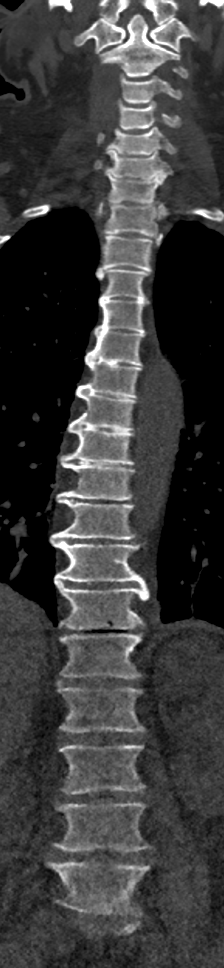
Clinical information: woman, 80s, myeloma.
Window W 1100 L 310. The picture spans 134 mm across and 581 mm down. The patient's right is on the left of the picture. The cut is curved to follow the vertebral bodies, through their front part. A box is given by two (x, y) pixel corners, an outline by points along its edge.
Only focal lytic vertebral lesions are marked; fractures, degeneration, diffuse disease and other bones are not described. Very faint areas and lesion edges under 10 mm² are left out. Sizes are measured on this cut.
Spine CT, coronal reformat, conventional reconstruction; non-contrast, dual-layer spectral CT.
The image shows C1 to L5.
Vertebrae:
C1: (75, 16)-(194, 52); C2: (100, 13)-(187, 77); C3: (120, 76)-(182, 103); C4: (119, 102)-(181, 130); C5: (97, 127)-(176, 154); C6: (94, 149)-(172, 179); C7: (109, 177)-(162, 203); T1: (104, 205)-(157, 236); T2: (101, 235)-(151, 270); T3: (100, 269)-(146, 300); T4: (97, 300)-(144, 332); T5: (86, 331)-(143, 364); T6: (76, 357)-(140, 397); T7: (69, 394)-(134, 431); T8: (64, 428)-(132, 464); T9: (59, 463)-(132, 499); T10: (50, 499)-(133, 541); T11: (53, 541)-(148, 595); T12: (57, 583)-(147, 628); L1: (60, 633)-(140, 677); L2: (58, 687)-(143, 732); L3: (60, 746)-(145, 792); L4: (55, 803)-(149, 851); L5: (48, 862)-(148, 914)
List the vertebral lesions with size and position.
| Label | Size on this cut | Position |
|---|---|---|
| focal lytic lesion | 9 x 6 mm | (78, 717)-(91, 726) |